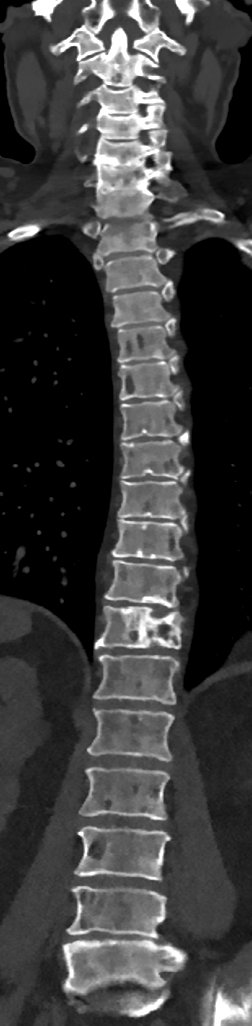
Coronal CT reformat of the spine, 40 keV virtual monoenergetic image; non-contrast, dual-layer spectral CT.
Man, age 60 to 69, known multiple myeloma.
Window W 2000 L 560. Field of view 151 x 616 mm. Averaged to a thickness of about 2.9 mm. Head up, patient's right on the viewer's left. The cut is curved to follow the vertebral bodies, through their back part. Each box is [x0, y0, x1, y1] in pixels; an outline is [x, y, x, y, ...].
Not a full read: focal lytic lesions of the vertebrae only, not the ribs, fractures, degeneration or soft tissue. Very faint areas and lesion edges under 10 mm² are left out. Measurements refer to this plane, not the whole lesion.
Levels shown: C1 to L5.
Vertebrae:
C1: [50, 26, 185, 61]; C2: [74, 28, 164, 86]; C3: [77, 84, 164, 114]; C4: [79, 105, 164, 139]; C5: [79, 130, 166, 165]; C6: [85, 153, 171, 190]; C7: [93, 173, 186, 217]; T1: [97, 215, 157, 255]; T2: [105, 255, 165, 291]; T3: [111, 292, 169, 327]; T4: [116, 326, 173, 362]; T5: [118, 361, 176, 399]; T6: [120, 401, 180, 439]; T7: [120, 441, 183, 477]; T8: [118, 481, 184, 519]; T9: [111, 520, 182, 560]; T10: [105, 561, 179, 606]; T11: [95, 606, 180, 648]; T12: [93, 655, 179, 704]; L1: [87, 710, 174, 761]; L2: [79, 767, 169, 819]; L3: [74, 827, 169, 880]; L4: [67, 886, 166, 937]; L5: [64, 940, 185, 993]
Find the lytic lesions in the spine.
8 mm osteolytic lesion, at [111, 73, 122, 82]. Osteolytic lesion, 8 mm, at [126, 340, 132, 353]. 9 mm osteolytic lesion, at [137, 335, 143, 348]. Osteolytic lesion, 10 mm, at [126, 376, 135, 392]. 5 mm osteolytic lesion, at [164, 416, 169, 424]. 9 mm osteolytic lesion, at [169, 536, 174, 550]. 6 mm osteolytic lesion, at [130, 632, 136, 639]. Osteolytic lesion, 7 mm, seen as 2 separate areas, of which the first was measured, [160, 625, 169, 635] and [165, 636, 176, 642]. Osteolytic lesion, 6 mm, at [105, 799, 111, 809]. Osteolytic lesion, 6 mm, at [133, 785, 138, 793]. 4 mm osteolytic lesion, at [153, 787, 159, 793]. 10 mm osteolytic lesion, at [89, 842, 100, 858]. 7 mm osteolytic lesion, at [80, 917, 86, 928]. 6 mm osteolytic lesion, at [90, 892, 94, 900].
In all, 14 osteolytic lesions on this image.